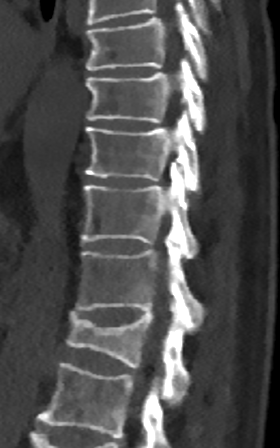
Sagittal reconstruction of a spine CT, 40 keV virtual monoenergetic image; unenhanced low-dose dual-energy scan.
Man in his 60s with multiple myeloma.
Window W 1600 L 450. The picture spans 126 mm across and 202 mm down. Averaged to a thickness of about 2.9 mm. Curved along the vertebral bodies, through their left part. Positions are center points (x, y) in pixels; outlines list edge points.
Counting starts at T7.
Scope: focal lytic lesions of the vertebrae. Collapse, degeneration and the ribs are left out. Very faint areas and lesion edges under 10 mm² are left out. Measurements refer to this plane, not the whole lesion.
The image shows T7 to L3.
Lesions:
5 x 3 mm lytic lesion, at center (112, 55). Lytic lesion, 4 x 3 mm, at center (102, 159). Lytic lesion, 10 x 4 mm, at center (96, 222).
Total: three lytic lesions. The largest measures 10 x 4 mm.